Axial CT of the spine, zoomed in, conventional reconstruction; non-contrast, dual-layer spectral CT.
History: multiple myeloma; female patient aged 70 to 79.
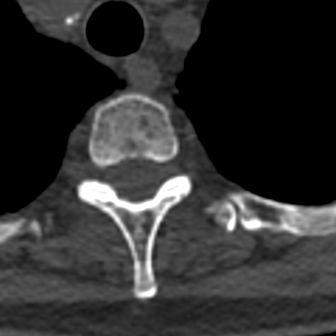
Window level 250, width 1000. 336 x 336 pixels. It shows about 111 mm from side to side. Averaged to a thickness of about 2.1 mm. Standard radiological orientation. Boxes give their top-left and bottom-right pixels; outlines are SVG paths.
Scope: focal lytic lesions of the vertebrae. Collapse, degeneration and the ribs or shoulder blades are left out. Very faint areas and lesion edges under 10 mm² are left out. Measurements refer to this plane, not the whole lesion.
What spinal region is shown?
Thoracic spine.
Levels in the slice: T2 and T3.
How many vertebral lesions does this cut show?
One osteolytic lesion.
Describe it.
- Osteolytic lesion, 0.7 x 0.2 cm, at x1=143 y1=213 x2=150 y2=234.